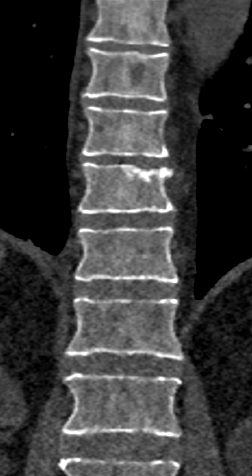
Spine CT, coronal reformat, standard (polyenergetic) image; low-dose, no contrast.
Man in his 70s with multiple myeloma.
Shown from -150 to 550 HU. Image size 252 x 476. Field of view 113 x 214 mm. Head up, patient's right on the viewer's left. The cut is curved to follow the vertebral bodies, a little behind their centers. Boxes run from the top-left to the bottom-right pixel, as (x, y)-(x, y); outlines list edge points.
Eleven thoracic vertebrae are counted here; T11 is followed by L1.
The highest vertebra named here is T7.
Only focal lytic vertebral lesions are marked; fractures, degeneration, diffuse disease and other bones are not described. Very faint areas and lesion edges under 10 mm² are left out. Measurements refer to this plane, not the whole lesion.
The image shows T7 to L3.
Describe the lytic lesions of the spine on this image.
| Label | Size on this cut | Position |
|---|---|---|
| focal osteolytic lesion | 1.0 x 0.6 cm | (130, 63)-(144, 82) |